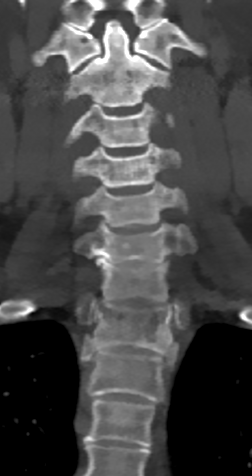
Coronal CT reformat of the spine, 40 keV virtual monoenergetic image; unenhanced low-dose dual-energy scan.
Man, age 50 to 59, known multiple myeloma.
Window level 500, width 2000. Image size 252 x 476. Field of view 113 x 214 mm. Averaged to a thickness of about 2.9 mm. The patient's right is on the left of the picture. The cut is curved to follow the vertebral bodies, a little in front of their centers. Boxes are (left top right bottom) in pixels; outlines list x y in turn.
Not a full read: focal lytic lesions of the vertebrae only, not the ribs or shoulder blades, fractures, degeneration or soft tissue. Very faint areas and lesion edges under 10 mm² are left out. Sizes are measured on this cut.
Vertebrae in view: C1 to T4.
Vertebrae:
C1: (33 18 204 71)
C2: (66 20 168 106)
C3: (68 103 171 146)
C4: (74 144 180 187)
C5: (77 183 187 226)
C6: (75 224 195 262)
C7: (96 258 167 300)
T1: (93 304 171 353)
T2: (87 351 163 400)
T3: (86 400 154 445)
T4: (85 445 149 475)
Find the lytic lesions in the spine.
Focal osteolytic lesion, 9 x 4 mm, at (101 159 113 177).
Total: one focal osteolytic lesion.